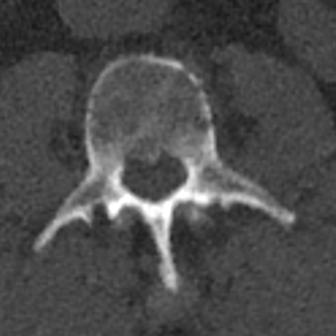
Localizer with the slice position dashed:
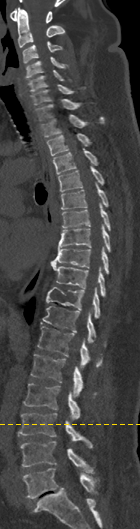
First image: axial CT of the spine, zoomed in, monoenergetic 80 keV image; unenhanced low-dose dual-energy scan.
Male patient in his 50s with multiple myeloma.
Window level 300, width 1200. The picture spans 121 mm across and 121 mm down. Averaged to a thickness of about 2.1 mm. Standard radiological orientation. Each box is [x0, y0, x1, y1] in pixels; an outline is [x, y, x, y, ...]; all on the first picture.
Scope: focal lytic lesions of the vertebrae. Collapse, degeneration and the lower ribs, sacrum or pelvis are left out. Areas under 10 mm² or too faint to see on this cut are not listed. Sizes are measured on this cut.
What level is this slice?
Level: L3.
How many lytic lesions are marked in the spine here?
One osteolytic lesion.
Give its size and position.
- 18 x 10 mm osteolytic lesion, outline [114, 98, 126, 100, 129, 105, 123, 115, 117, 116, 113, 120, 115, 125, 110, 131, 112, 139, 104, 143, 101, 138, 94, 135, 97, 125, 94, 113, 104, 108].